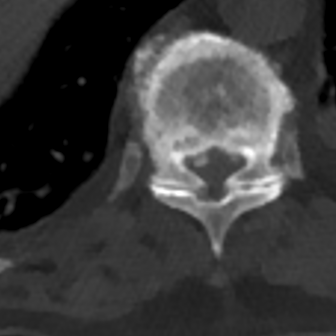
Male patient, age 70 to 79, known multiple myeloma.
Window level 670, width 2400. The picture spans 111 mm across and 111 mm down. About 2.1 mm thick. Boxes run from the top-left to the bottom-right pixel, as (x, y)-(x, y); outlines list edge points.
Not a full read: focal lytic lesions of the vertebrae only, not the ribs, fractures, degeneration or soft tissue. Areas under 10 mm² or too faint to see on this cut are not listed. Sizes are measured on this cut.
Spine CT, axial close-up, 40 keV virtual monoenergetic image; non-contrast, dual-layer spectral CT.
Thoracic spine.
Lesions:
No lytic lesion was outlined on this cut.